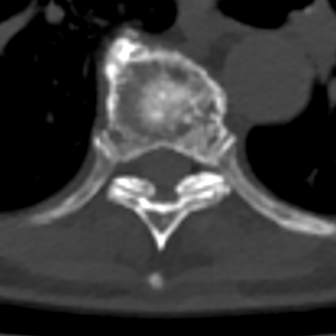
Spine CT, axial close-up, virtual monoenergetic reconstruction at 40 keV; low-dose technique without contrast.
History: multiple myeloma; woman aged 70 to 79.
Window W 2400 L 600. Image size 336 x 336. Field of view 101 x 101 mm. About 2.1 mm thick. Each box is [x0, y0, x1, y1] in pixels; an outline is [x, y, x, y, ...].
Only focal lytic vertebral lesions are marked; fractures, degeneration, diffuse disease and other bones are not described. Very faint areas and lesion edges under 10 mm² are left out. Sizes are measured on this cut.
The slice lies in the thoracic spine.
Levels in the slice: T7 and T8.
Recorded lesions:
Focal lytic lesion, 5 mm, at [109, 130, 123, 144]. 6 mm focal lytic lesion, seen as 2 separate areas, of which the first was measured, [168, 68, 186, 80] and [178, 123, 188, 135].
Summary: two focal lytic lesions.